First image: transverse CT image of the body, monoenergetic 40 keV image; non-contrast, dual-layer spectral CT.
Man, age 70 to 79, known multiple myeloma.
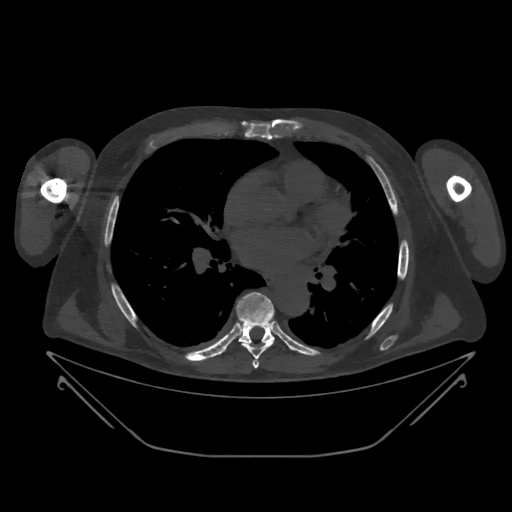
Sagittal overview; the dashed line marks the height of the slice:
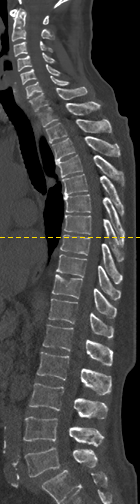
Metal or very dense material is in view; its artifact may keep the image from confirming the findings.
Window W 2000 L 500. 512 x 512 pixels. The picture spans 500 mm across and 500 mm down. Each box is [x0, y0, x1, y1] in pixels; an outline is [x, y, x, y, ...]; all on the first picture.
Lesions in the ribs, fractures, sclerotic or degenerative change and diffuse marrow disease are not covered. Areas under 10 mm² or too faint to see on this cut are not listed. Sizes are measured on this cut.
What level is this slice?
The slice cuts parts of T6, T7 and T8.
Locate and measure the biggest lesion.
No focal lytic lesion is marked on this image.